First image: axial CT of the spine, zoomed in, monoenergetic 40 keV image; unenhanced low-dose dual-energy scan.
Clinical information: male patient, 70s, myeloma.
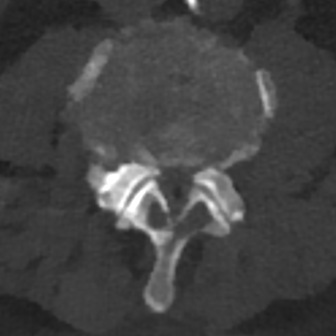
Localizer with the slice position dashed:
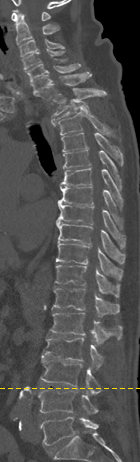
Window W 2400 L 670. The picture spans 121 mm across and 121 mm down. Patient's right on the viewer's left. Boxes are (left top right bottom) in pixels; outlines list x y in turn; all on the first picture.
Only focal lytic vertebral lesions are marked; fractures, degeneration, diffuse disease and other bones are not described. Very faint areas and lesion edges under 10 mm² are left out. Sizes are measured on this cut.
The slice cuts parts of L3 and L4.
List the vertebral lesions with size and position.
14 by 8 mm focal lytic lesion, in 2 parts (size of the first), outline (199 204 202 204 207 211 209 222 200 228 192 228 187 233 176 233 173 230 175 222 183 222 186 216) and (151 204 166 225).